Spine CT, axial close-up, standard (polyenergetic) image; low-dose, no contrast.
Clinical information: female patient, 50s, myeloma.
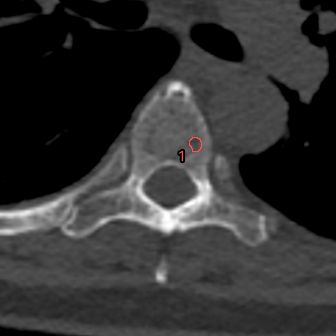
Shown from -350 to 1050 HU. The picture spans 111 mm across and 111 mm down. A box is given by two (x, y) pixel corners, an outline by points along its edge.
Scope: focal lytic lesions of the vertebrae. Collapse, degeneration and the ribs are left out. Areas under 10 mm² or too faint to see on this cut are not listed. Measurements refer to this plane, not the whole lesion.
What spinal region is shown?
The slice lies in the thoracic spine.
Level: T6.
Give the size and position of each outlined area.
1. Lytic lesion, 4 mm, at (190, 138)-(200, 150).